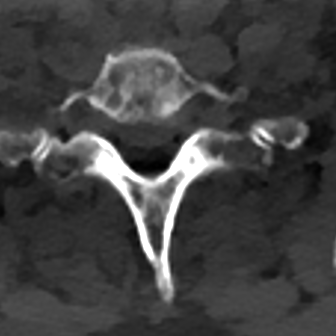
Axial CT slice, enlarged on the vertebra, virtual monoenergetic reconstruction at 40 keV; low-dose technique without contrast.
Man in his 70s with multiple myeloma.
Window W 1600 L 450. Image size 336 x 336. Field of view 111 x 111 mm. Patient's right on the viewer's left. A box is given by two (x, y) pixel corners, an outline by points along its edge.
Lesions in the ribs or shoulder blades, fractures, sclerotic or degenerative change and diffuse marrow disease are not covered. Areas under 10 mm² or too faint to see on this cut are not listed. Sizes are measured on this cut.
The slice lies in the cervical and thoracic spine.
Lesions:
Lytic lesion, 13 mm, at (108, 69)-(122, 106). Lytic lesion, 7 mm, in 2 parts (size of the first), (160, 63)-(172, 85) and (179, 76)-(193, 89).
Total: two lytic lesions. The largest measures 13 mm.